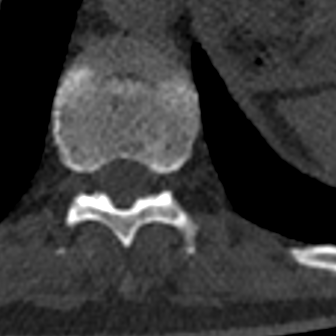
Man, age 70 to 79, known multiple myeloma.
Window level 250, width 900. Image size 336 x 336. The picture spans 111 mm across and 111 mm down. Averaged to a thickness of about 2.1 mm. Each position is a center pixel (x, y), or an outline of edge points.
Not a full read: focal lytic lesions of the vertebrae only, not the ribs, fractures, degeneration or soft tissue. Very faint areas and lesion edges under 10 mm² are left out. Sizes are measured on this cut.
Axial CT of the spine, zoomed in, 80 keV virtual monoenergetic image; unenhanced low-dose dual-energy scan.
The slice lies in the thoracic spine.
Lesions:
No lytic lesion was outlined on this cut.